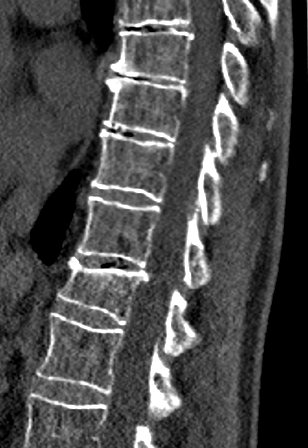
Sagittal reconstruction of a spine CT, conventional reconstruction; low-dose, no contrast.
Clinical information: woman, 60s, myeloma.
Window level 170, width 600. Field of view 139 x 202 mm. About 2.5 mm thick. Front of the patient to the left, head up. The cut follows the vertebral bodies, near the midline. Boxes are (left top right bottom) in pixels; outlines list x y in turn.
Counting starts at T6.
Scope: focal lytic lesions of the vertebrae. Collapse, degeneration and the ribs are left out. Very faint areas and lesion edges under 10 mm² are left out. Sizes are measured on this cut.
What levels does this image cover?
The image shows T6 to L2.
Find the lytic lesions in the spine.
- Partly shown osteolytic lesion, at (141 0 153 14).
- 0.7 x 0.4 cm osteolytic lesion, at (136 50 145 63).
- 0.8 x 0.5 cm osteolytic lesion, at (118 236 129 252).
- 0.8 x 0.3 cm osteolytic lesion, at (33 405 39 421).